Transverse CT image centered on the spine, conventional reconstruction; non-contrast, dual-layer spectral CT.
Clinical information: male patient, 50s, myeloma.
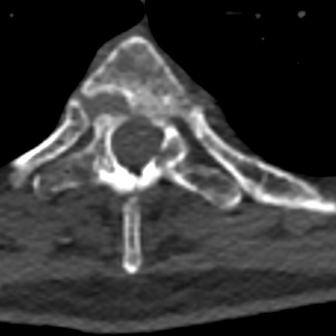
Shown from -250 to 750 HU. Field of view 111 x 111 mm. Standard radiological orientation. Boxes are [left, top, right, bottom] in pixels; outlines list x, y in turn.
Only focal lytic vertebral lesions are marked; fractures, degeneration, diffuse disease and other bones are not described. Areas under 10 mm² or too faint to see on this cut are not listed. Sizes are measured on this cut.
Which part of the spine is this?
Thoracic spine.
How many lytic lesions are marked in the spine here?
One osteolytic lesion.
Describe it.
Osteolytic lesion, 20 x 8 mm, outline [121, 52, 129, 52, 137, 67, 162, 70, 169, 83, 168, 92, 160, 89, 153, 91, 161, 82, 159, 78, 150, 77, 143, 82, 136, 72, 120, 71, 117, 68, 117, 61].